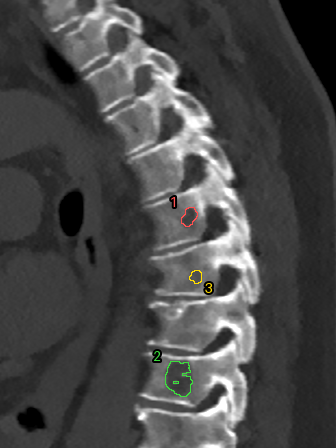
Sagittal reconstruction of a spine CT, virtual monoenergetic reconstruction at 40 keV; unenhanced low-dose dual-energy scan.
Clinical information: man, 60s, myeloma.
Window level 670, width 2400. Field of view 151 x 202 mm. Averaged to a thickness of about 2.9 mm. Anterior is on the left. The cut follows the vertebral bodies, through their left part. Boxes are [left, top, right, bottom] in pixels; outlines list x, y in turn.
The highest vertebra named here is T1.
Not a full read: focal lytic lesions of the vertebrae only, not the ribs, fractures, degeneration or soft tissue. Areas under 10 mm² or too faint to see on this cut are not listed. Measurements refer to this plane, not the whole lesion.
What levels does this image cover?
Vertebrae in view: T1 to T10.
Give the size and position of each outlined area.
1. Focal lytic lesion, 0.8 x 0.5 cm, at [182, 208, 196, 225].
2. Focal lytic lesion, 1.6 x 1.2 cm, at [166, 362, 191, 395].
3. Focal lytic lesion, 0.5 x 0.5 cm, at [190, 271, 200, 282].